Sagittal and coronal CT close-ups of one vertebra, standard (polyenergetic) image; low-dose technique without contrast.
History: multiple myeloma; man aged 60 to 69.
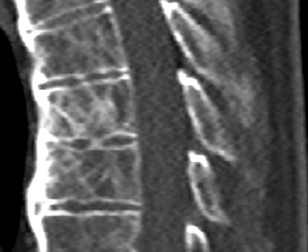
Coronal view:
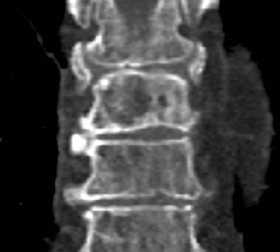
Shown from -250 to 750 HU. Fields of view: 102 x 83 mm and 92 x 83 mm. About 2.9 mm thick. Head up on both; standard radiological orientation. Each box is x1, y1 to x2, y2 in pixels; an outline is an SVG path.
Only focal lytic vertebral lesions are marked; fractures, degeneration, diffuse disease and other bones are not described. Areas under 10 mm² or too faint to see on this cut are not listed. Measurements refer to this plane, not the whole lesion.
Thoracic spine.
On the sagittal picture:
- 0.7 x 0.4 cm lytic lesion, at x1=47 y1=36 x2=66 y2=51.
- 0.5 x 0.4 cm lytic lesion, at x1=98 y1=16 x2=111 y2=29.
- 0.6 x 0.4 cm lytic lesion, at x1=74 y1=90 x2=89 y2=103.
- 1.0 x 0.3 cm lytic lesion, at x1=115 y1=92 x2=125 y2=120.
- 0.8 x 0.4 cm lytic lesion, in 3 parts (size of the first), x1=118 y1=154 x2=131 y2=176, x1=82 y1=150 x2=101 y2=166 and x1=97 y1=181 x2=111 y2=195.
- Partly shown lytic lesion, at x1=47 y1=216 x2=120 y2=251.
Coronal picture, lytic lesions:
- 0.9 x 0.8 cm lytic lesion, at x1=131 y1=91 x2=154 y2=115.
- 1.5 x 1.1 cm lytic lesion, in 2 parts (size of the first), outline M102 146L111 149L126 165L131 163L128 153L132 149L140 148L142 158L130 174L124 180H120L119 173L99 154Z and x1=179 y1=154 x2=184 y2=175.
- 0.7 x 0.4 cm lytic lesion, at x1=173 y1=211 x2=186 y2=230.
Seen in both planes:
The lesion at x1=115 y1=92 x2=125 y2=120 (sagittal) is the one at x1=131 y1=91 x2=154 y2=115 (coronal): 3 mm front to back, 8 mm side to side, 9 mm tall.